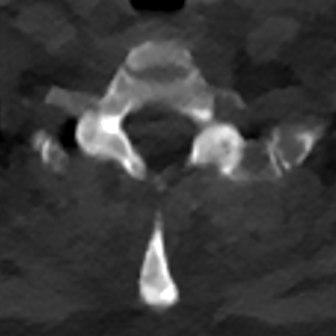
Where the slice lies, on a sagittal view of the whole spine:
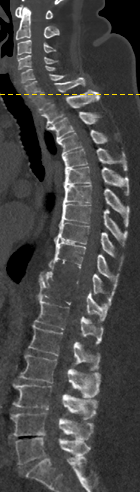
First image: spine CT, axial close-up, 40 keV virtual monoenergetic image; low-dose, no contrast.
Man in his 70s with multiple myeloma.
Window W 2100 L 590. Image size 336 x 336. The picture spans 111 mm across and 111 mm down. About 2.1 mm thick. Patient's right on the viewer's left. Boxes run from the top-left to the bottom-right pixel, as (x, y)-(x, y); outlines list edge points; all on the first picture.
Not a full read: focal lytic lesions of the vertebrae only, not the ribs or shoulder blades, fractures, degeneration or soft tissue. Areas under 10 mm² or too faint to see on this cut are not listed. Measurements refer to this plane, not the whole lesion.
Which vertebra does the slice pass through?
Levels in the slice: C6, C7 and T1.
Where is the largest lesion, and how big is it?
No lytic lesion was outlined on this cut.